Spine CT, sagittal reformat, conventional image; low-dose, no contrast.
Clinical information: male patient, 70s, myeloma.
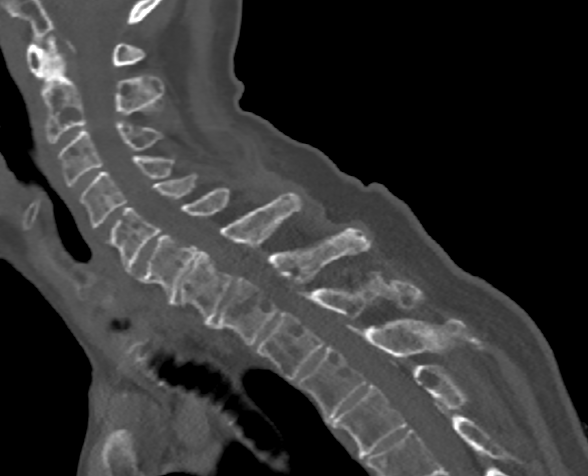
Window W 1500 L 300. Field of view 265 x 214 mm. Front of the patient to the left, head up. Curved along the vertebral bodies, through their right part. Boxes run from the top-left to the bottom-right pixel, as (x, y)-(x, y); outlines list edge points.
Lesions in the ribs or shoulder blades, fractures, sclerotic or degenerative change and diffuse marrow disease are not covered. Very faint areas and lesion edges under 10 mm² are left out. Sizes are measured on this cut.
The image shows C1 to T5.
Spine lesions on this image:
Osteolytic lesion, 1.7 x 1.0 cm, outline (56, 91) (61, 92) (59, 96) (61, 107) (73, 107) (76, 109) (81, 116) (78, 120) (70, 119) (67, 122) (60, 122) (58, 118) (60, 113) (58, 111) (55, 113) (53, 112) (53, 103) (51, 100) (52, 95). 0.5 x 0.3 cm osteolytic lesion, at (69, 147)-(78, 154). Osteolytic lesion, 0.5 x 0.4 cm, at (198, 296)-(208, 305). 1.5 x 0.6 cm osteolytic lesion, in 2 parts (size of the first), outline (251, 293) (256, 293) (256, 303) (250, 311) (245, 314) (232, 316) (231, 313) (235, 306) (249, 299) and (260, 301)-(269, 311). 1.8 x 0.5 cm osteolytic lesion, in 2 parts (size of the first), outline (269, 341) (273, 342) (278, 350) (285, 356) (285, 359) (291, 368) (290, 373) (285, 373) (282, 370) (281, 363) (266, 347) and (281, 337)-(302, 358). Osteolytic lesion, 0.7 x 0.5 cm, at (288, 325)-(302, 336). 1.2 x 0.5 cm osteolytic lesion, at (318, 382)-(334, 406). Osteolytic lesion, 0.6 x 0.4 cm, at (329, 354)-(337, 364). 0.6 x 0.4 cm osteolytic lesion, at (338, 367)-(350, 376). 1.1 x 0.8 cm osteolytic lesion, at (362, 421)-(379, 445). Osteolytic lesion, 0.8 x 0.5 cm, at (422, 370)-(436, 386). Osteolytic lesion, 0.6 x 0.3 cm, at (419, 462)-(427, 472).
Summary: twelve osteolytic lesions.